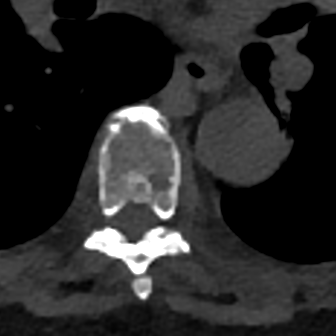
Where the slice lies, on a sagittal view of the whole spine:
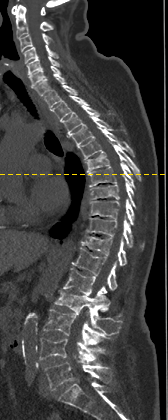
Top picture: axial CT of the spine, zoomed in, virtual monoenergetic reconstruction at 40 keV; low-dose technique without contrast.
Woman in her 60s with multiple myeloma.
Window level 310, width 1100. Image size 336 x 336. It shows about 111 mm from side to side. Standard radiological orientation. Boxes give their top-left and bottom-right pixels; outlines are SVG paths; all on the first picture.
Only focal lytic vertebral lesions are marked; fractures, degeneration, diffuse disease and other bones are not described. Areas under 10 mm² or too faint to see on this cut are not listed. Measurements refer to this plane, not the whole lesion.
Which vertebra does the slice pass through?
The slice cuts parts of T6 and T7.
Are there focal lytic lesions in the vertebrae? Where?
Focal lytic lesion, 8 by 6 mm, at x1=149 y1=171 x2=171 y2=190.